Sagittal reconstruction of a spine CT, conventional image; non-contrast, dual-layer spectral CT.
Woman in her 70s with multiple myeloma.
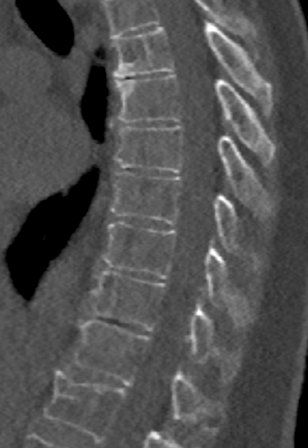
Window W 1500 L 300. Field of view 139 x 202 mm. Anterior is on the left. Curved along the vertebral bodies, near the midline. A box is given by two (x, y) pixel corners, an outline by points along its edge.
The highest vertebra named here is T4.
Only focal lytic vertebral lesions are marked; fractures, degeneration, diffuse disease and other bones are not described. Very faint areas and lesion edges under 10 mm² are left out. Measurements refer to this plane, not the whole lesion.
The image shows T4 to L1.
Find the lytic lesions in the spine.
Lytic lesion, 8 x 6 mm, at (136, 6)-(152, 18). Lytic lesion, 11 x 9 mm, at (125, 40)-(145, 61). Lytic lesion, 10 x 8 mm, at (123, 233)-(141, 253). 6 x 3 mm lytic lesion, at (104, 276)-(111, 289).
Summary: four lytic lesions.